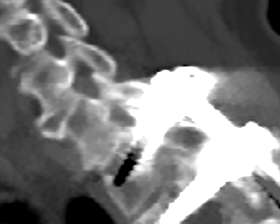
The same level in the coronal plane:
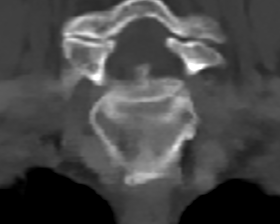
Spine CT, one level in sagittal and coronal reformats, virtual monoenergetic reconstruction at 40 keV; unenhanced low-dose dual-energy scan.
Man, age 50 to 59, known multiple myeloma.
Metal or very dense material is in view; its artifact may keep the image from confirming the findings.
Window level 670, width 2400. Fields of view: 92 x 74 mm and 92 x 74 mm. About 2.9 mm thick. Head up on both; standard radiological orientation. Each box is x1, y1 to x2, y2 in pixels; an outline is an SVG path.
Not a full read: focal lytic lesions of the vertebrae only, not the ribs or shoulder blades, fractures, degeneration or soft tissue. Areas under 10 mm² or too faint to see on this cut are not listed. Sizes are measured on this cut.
Region: cervical and thoracic spine.
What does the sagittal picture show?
- 8 x 5 mm osteolytic lesion, at x1=69 y1=112 x2=85 y2=135.
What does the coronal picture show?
17 x 6 mm osteolytic lesion, outline M100 111L117 129L124 131L128 152L121 151L115 143H112V139L105 135L104 130L96 122V113Z.
5 x 4 mm osteolytic lesion, at x1=178 y1=111 x2=192 y2=122.
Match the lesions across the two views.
The lesion at x1=69 y1=112 x2=85 y2=135 (sagittal) is the one at x1=95 y1=111 x2=129 y2=152 (coronal).